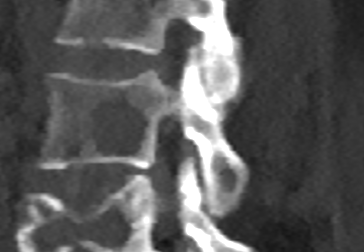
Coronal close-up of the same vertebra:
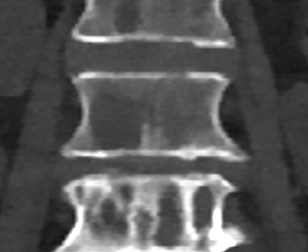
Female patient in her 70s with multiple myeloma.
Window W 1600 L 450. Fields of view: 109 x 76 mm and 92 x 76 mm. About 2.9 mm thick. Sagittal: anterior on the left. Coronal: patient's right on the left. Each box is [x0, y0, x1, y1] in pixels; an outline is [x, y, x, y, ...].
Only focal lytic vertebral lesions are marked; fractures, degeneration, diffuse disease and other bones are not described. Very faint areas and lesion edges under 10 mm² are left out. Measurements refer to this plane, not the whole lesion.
Sagittal and coronal CT close-ups of one vertebra, 40 keV virtual monoenergetic image; low-dose technique without contrast.
Region: lumbar spine.
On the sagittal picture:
- 10 x 5 mm lytic lesion, outline [143, 2, 141, 9, 147, 14, 147, 23, 137, 34, 127, 32, 126, 28, 130, 23, 140, 21, 135, 7].
- 18 x 16 mm lytic lesion, at [93, 98, 147, 156].
- 7 x 4 mm lytic lesion, at [220, 167, 235, 189].
- Partly shown lytic lesion, at [34, 207, 128, 251].
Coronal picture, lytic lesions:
Partly shown lytic lesion, at [115, 0, 143, 31].
23 x 18 mm lytic lesion, outline [100, 90, 128, 96, 135, 107, 146, 93, 146, 107, 153, 106, 156, 110, 153, 117, 156, 125, 153, 128, 147, 123, 140, 125, 140, 141, 136, 148, 130, 145, 116, 149, 95, 148, 88, 118, 92, 101].
17 x 8 mm lytic lesion, in 3 parts (size of the first), [154, 192, 182, 245], [196, 186, 211, 225] and [99, 205, 126, 233].
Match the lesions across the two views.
The lesion at [93, 98, 147, 156] (sagittal) is the one at [88, 90, 156, 149] (coronal): 16 mm front to back, 20 mm side to side, 18 mm tall.